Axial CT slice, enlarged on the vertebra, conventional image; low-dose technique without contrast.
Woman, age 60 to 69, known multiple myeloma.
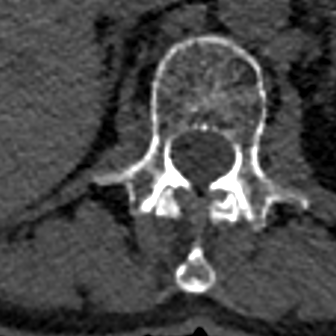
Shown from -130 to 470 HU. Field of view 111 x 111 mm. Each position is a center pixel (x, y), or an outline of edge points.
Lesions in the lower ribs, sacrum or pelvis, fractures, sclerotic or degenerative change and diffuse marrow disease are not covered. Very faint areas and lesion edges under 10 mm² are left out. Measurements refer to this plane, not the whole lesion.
Thoracic and lumbar spine.
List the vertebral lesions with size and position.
Lytic lesion, 0.9 x 0.6 cm, seen as 2 separate areas, of which the first was measured, center (186, 84) and center (170, 106).
Lytic lesion, 1.2 x 1.0 cm, outline (232, 58) (247, 62) (255, 70) (256, 82) (251, 87) (240, 84) (227, 90) (223, 89) (228, 82) (236, 82) (244, 68) (242, 66) (237, 68) (236, 63) (230, 61).
Lytic lesion, 0.6 x 0.3 cm, at center (257, 112).